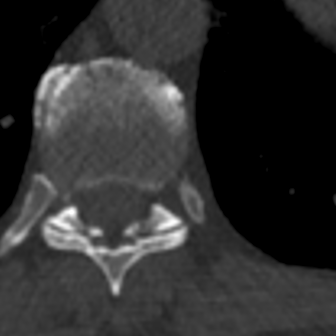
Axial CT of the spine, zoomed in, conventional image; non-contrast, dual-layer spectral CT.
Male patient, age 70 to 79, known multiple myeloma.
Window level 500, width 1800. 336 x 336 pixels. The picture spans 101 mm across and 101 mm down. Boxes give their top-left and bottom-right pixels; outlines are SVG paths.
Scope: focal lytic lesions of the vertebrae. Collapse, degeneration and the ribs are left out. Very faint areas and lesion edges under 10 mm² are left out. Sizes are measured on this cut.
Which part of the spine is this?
Thoracic spine.
Levels in the slice: T9 and T10.
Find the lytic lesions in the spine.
No focal lytic lesion is marked on this image.